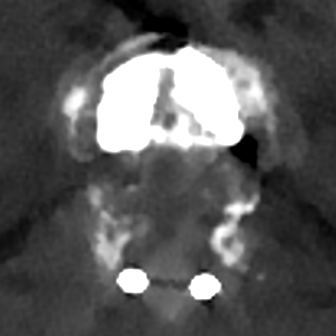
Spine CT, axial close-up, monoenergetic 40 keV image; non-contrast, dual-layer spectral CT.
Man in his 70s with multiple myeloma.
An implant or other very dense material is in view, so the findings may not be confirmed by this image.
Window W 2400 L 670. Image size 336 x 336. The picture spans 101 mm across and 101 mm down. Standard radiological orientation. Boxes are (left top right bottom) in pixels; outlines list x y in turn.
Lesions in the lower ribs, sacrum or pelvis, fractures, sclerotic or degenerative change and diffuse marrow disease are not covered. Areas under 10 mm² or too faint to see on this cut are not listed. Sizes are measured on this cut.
Lumbar spine.
Recorded lesions:
No focal lytic lesion is marked on this image.